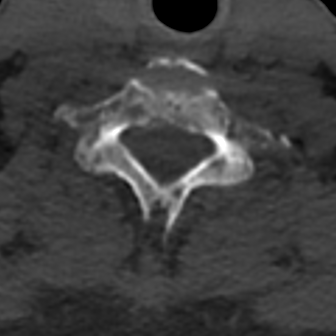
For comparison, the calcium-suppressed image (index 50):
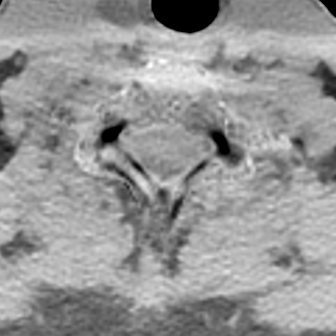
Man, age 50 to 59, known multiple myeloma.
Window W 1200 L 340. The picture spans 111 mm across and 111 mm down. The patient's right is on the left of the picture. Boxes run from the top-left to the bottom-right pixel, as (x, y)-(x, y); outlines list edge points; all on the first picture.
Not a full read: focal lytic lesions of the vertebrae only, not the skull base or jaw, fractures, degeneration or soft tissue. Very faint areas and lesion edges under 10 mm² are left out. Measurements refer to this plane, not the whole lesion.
Top picture: spine CT, axial close-up, standard (polyenergetic) image; low-dose, no contrast.
Region: cervical spine.
The vertebra's cross-section is at (55, 79)-(288, 226).
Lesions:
Focal osteolytic lesion, 12 by 8 mm, outline (94, 110) (100, 110) (98, 133) (95, 139) (87, 144) (86, 141) (96, 122) (92, 120) (88, 123) (81, 123) (76, 116) (77, 113) (90, 113). Focal osteolytic lesion, 6 by 3 mm, at (127, 107)-(144, 117).
Summary: two focal osteolytic lesions. Largest: 12 by 8 mm.